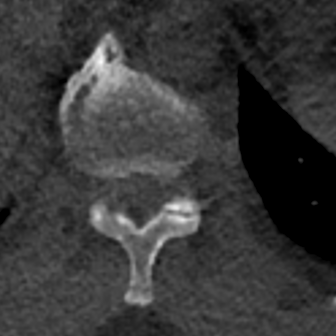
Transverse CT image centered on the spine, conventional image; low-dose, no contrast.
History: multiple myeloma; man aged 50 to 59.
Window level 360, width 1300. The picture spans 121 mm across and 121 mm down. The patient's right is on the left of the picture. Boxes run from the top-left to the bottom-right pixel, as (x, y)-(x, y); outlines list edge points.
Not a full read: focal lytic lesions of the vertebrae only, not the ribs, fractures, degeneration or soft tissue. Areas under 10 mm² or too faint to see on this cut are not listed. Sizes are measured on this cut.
Region: thoracic spine.
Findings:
No lytic lesion is recorded on this cut.